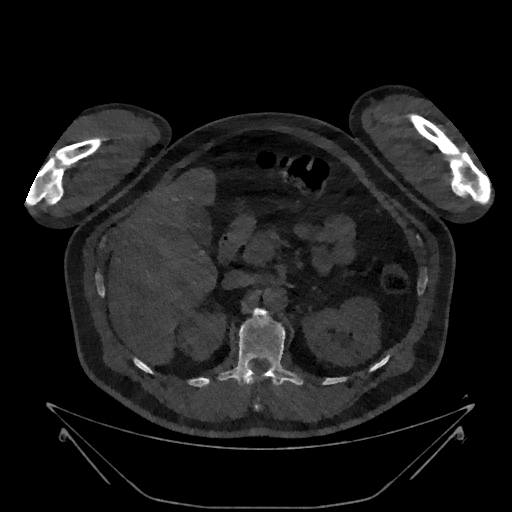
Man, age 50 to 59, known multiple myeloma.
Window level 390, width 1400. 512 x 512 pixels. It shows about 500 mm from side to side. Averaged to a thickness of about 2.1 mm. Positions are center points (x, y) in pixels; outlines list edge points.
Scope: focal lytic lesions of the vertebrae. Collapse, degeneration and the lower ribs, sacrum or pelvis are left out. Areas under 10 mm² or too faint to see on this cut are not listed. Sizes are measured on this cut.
Axial CT slice of the trunk, monoenergetic 40 keV image; non-contrast, dual-layer spectral CT.
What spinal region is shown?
Thoracic and lumbar spine.
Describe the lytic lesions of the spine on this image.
No lytic lesion is recorded on this cut.